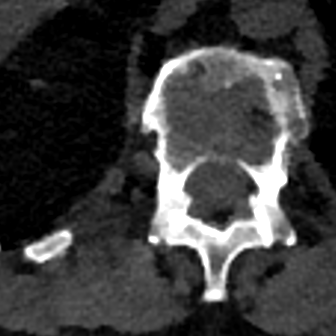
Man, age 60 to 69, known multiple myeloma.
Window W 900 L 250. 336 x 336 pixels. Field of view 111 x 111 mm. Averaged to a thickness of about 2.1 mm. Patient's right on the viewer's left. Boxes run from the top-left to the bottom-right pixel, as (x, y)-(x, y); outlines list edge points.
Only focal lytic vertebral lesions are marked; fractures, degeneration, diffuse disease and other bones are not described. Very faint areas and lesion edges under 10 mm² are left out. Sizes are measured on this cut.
Spine CT, axial close-up, monoenergetic 40 keV image; unenhanced low-dose dual-energy scan.
Region: thoracic and lumbar spine.
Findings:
43 x 36 mm focal osteolytic lesion, outline (208, 57) (227, 63) (220, 88) (252, 75) (263, 81) (269, 113) (280, 131) (262, 164) (247, 164) (240, 157) (229, 161) (209, 150) (183, 167) (182, 159) (167, 152) (165, 135) (172, 128) (166, 121) (166, 79) (185, 73) (193, 60) (206, 66).